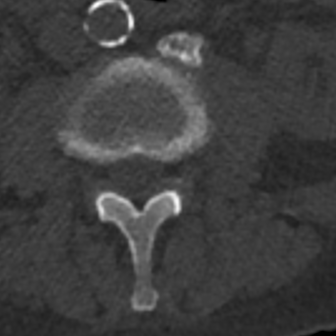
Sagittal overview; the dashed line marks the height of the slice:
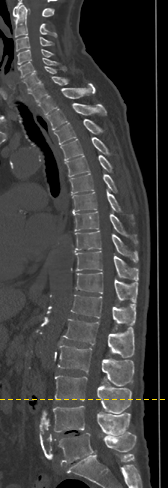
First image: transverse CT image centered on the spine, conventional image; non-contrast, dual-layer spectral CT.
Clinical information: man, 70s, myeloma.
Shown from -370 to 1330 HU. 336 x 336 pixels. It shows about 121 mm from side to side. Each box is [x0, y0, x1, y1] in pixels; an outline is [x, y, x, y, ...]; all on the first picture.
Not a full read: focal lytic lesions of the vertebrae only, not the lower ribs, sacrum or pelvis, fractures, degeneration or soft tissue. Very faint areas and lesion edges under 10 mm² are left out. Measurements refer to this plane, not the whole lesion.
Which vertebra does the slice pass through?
Level: L3.
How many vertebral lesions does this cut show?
No lytic lesion was outlined on this cut.